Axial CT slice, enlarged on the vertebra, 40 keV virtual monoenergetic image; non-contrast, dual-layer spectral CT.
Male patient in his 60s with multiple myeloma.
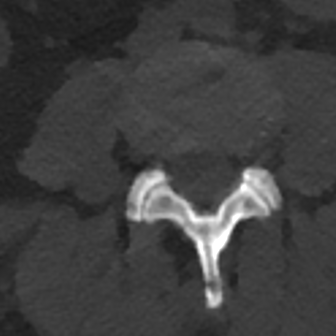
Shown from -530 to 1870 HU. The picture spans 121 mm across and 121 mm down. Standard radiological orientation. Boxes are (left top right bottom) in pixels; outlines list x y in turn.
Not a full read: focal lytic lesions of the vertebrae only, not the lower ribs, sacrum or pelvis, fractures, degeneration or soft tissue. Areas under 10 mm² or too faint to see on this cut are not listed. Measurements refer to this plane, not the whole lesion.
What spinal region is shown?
The slice lies in the lumbar spine.
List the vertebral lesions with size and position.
No lytic lesion was outlined on this cut.